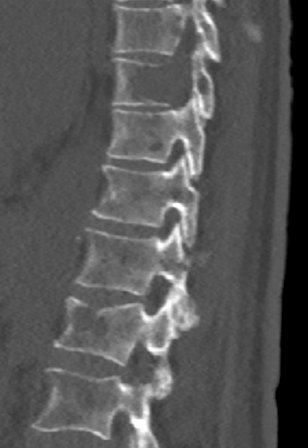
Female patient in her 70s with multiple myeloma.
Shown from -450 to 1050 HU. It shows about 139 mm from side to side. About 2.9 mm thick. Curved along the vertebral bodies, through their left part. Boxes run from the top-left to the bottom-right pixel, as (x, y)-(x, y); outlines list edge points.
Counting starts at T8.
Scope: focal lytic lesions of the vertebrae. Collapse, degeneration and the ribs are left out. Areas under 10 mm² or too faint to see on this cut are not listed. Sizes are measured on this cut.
Spine CT, sagittal reformat, standard (polyenergetic) image; low-dose technique without contrast.
The image shows T8 to L2.
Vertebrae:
T8: (114, 0)-(220, 60); T9: (112, 45)-(213, 118); T10: (108, 100)-(205, 177); T11: (92, 156)-(198, 245); T12: (76, 223)-(196, 329); L1: (54, 292)-(177, 398); L2: (32, 369)-(159, 447)
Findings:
- 31 by 17 mm osteolytic lesion, outline (171, 62) (190, 63) (188, 87) (170, 88) (164, 94) (163, 101) (148, 99) (143, 102) (130, 96) (129, 78) (136, 72) (137, 67) (157, 67).
- 5 by 3 mm osteolytic lesion, at (199, 80)-(205, 90).
- 6 by 4 mm osteolytic lesion, at (150, 139)-(161, 150).
- 4 by 4 mm osteolytic lesion, at (132, 191)-(140, 199).
- 6 by 4 mm osteolytic lesion, at (121, 250)-(129, 262).
- 18 by 12 mm osteolytic lesion, outline (80, 306) (92, 309) (96, 317) (102, 317) (105, 320) (107, 324) (105, 334) (96, 336) (89, 329) (76, 331) (73, 314) (76, 307).